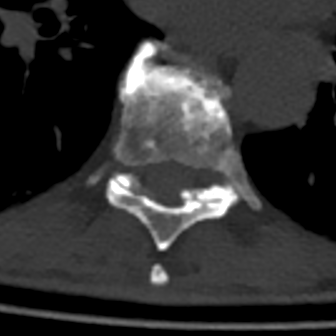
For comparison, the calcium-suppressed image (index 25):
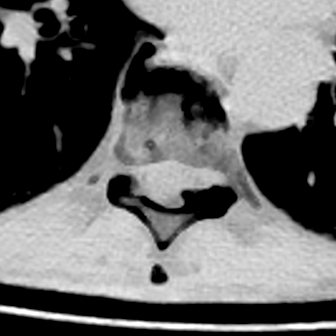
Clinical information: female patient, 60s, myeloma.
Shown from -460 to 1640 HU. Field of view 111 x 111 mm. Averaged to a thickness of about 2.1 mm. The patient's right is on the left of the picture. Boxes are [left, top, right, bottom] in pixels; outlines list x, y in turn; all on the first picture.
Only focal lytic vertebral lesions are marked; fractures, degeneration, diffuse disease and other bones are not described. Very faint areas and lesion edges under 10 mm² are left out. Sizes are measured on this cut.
Top picture: transverse CT image centered on the spine, 40 keV virtual monoenergetic image; unenhanced low-dose dual-energy scan.
The slice lies in the thoracic spine.
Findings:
- Focal osteolytic lesion, 0.8 x 0.4 cm, at [127, 128, 138, 150].